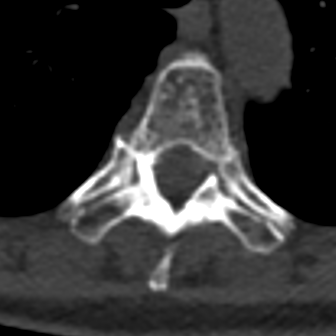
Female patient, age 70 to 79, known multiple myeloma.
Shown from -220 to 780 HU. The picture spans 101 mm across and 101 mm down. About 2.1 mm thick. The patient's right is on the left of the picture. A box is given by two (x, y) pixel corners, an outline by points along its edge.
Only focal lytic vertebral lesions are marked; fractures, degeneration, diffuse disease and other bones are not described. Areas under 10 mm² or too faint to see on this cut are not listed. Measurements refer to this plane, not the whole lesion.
Spine CT, axial close-up, conventional reconstruction; unenhanced low-dose dual-energy scan.
Region: thoracic spine.
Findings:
Lytic lesion, 17 mm, outline (177, 69) (181, 71) (176, 80) (178, 82) (185, 78) (186, 71) (190, 69) (207, 74) (216, 101) (206, 114) (202, 112) (199, 95) (193, 85) (185, 87) (174, 110) (164, 104) (176, 90) (176, 87) (167, 81) (166, 75); mean about 50 HU.
Total: one lytic lesion.